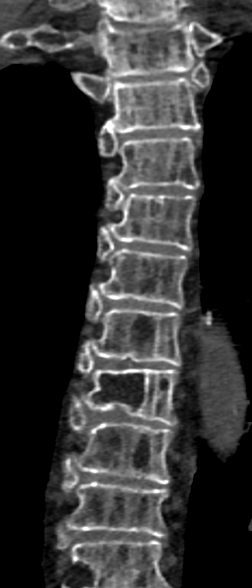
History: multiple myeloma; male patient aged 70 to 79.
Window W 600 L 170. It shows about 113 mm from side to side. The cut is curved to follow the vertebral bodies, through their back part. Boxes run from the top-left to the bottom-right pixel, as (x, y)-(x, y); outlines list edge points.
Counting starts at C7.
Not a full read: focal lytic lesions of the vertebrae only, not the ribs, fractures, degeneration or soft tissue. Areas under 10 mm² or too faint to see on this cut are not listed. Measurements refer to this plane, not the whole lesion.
Coronal reconstruction of a spine CT, standard (polyenergetic) image; low-dose technique without contrast.
The image shows C7 to T10.
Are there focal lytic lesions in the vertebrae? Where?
5 by 3 mm focal osteolytic lesion, at (130, 44)-(137, 53). Focal osteolytic lesion, 14 by 5 mm, at (173, 30)-(186, 59); attenuation near 40 HU. 6 by 4 mm focal osteolytic lesion, at (183, 110)-(191, 122). Focal osteolytic lesion, 11 by 4 mm, at (125, 148)-(139, 169). Focal osteolytic lesion, 9 by 6 mm, seen as 3 separate areas, of which the first was measured, (181, 165)-(193, 183), (174, 149)-(182, 162) and (170, 167)-(176, 179). Focal osteolytic lesion, 6 by 4 mm, seen as 2 separate areas, of which the first was measured, (132, 222)-(141, 234) and (151, 202)-(158, 213). Focal osteolytic lesion, 6 by 5 mm, at (175, 230)-(186, 240). Focal osteolytic lesion, 19 by 7 mm, outline (169, 263) (173, 265) (171, 279) (165, 284) (159, 279) (152, 292) (143, 293) (141, 290) (143, 281) (155, 274) (162, 275); attenuation near 0 HU. Focal osteolytic lesion, 14 by 11 mm, seen as 3 separate areas, of which the first was measured, (131, 315)-(154, 345), (168, 339)-(173, 352) and (105, 344)-(116, 349); attenuation near -30 HU. 27 by 16 mm focal osteolytic lesion, seen as 2 separate areas, of which the first was measured, outline (102, 374) (114, 376) (142, 374) (145, 385) (143, 389) (152, 392) (152, 399) (145, 400) (133, 410) (129, 404) (117, 400) (95, 402) (92, 397) (101, 389) (99, 378) and (157, 378)-(167, 389); attenuation near -40 HU. Focal osteolytic lesion, 6 by 4 mm, at (109, 435)-(119, 445). Focal osteolytic lesion, 15 by 9 mm, at (131, 435)-(150, 468); attenuation near -50 HU. 11 by 6 mm focal osteolytic lesion, at (90, 496)-(102, 519); attenuation near -20 HU. Focal osteolytic lesion, 10 by 5 mm, at (136, 497)-(147, 518). Focal osteolytic lesion, partly visible, at (66, 564)-(93, 587); attenuation near -60 HU. Focal osteolytic lesion, partly visible, seen as 2 separate areas, (135, 572)-(145, 587) and (140, 549)-(150, 565).
In all, 16 focal osteolytic lesions on this image.